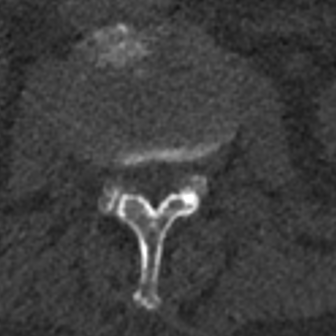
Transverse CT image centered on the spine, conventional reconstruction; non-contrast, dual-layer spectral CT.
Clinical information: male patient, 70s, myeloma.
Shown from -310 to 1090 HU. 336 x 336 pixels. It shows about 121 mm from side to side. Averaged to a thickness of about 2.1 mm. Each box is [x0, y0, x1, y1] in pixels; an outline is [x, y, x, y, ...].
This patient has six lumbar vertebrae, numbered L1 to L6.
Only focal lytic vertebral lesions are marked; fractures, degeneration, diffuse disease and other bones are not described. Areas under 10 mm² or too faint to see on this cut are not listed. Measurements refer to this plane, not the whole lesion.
The slice lies in the lumbar spine.
The slice cuts parts of L3 and L4.
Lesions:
No focal lytic lesion is marked on this image.